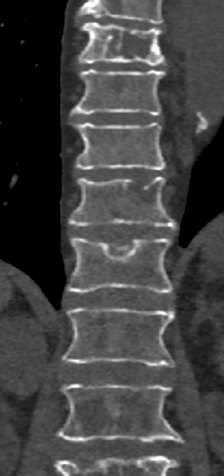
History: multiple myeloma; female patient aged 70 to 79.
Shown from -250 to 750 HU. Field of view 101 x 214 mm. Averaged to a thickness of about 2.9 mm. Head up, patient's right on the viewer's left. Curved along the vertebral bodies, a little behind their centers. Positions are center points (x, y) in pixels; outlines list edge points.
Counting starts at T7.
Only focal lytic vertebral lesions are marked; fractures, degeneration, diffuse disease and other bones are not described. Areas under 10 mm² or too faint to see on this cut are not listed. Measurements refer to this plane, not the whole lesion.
Spine CT, coronal reformat, standard (polyenergetic) image; unenhanced low-dose dual-energy scan.
The image shows T7 to L3.
Recorded lesions:
Partly visible lytic lesion, at center (114, 6). 22 x 12 mm lytic lesion, outline (111, 30) (117, 30) (117, 37) (113, 46) (116, 51) (119, 51) (122, 46) (123, 31) (136, 35) (140, 39) (147, 39) (151, 36) (152, 42) (148, 48) (147, 54) (136, 54) (131, 58) (122, 54) (108, 55) (109, 45) (114, 38) (110, 34); attenuation near 50 HU. 10 x 8 mm lytic lesion, at center (123, 83); attenuation near 70 HU. Lytic lesion, 15 x 10 mm, outline (134, 181) (140, 182) (141, 188) (147, 190) (149, 193) (155, 188) (155, 183) (158, 182) (159, 185) (154, 193) (154, 200) (148, 203) (141, 201) (136, 203) (138, 198) (136, 197) (135, 192) (127, 187) (129, 183); attenuation near 40 HU. 8 x 4 mm lytic lesion, at center (100, 340). 22 x 15 mm lytic lesion, outline (99, 396) (102, 397) (102, 406) (108, 412) (109, 419) (119, 420) (119, 423) (108, 423) (101, 426) (99, 431) (88, 434) (84, 430) (80, 419) (77, 419) (75, 423) (75, 405) (82, 405) (86, 401) (88, 402) (90, 399); attenuation near 30 HU. Lytic lesion, partly visible, seen as 3 separate areas, center (105, 470), center (133, 471) and center (152, 467); attenuation near 60 HU.
Summary: seven lytic lesions.